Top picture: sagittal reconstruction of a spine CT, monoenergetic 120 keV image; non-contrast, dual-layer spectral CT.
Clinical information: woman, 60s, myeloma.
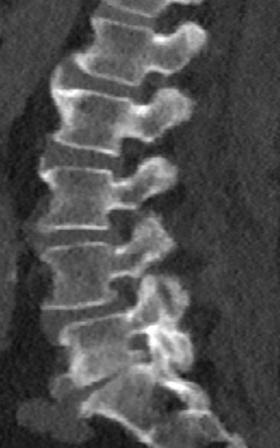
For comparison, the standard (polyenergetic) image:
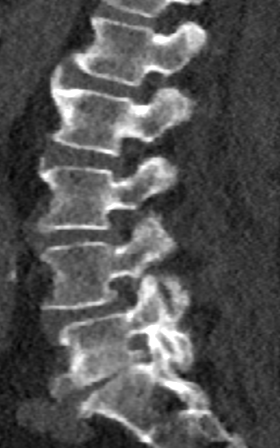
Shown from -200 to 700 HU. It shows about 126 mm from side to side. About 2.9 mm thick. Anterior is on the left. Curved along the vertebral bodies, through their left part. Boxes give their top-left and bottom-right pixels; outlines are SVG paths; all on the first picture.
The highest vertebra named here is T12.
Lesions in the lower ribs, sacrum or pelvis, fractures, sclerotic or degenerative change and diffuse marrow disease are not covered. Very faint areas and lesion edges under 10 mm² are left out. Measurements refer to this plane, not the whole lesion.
Levels shown: T12 to L5.
Vertebrae:
T12: x1=101 y1=0 x2=204 y2=35; L1: x1=70 y1=16 x2=204 y2=86; L2: x1=51 y1=69 x2=186 y2=156; L3: x1=38 y1=157 x2=171 y2=231; L4: x1=40 y1=214 x2=180 y2=307; L5: x1=57 y1=276 x2=193 y2=386
Lesions:
[{"label": "focal osteolytic lesion", "size": "0.9 x 0.7 cm", "location": "x1=101 y1=103 x2=117 y2=119"}]